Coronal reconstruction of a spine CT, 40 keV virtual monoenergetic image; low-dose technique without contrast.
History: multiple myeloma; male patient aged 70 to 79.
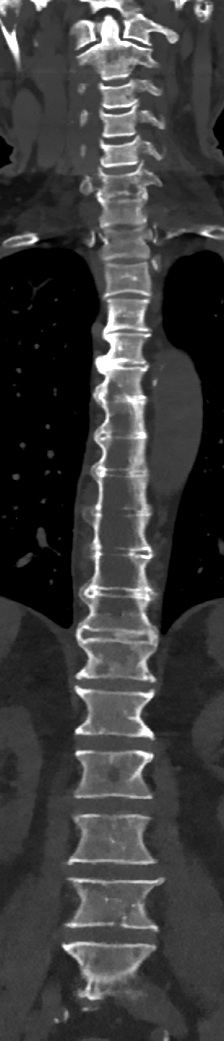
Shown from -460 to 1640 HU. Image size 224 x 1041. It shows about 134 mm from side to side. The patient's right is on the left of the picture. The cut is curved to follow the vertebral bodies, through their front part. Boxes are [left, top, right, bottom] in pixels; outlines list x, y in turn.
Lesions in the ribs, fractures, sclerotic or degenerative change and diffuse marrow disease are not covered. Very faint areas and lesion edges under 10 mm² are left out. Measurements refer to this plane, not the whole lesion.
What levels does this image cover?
Vertebrae in view: C1 to L5.
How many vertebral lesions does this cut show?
Twelve lytic lesions.
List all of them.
- 6 by 4 mm lytic lesion, at [104, 52, 111, 61].
- 6 by 4 mm lytic lesion, at [129, 184, 135, 192].
- 9 by 8 mm lytic lesion, at [107, 382, 120, 394].
- 13 by 11 mm lytic lesion, at [110, 412, 129, 430].
- 21 by 14 mm lytic lesion, at [105, 439, 130, 468].
- 24 by 19 mm lytic lesion, outline [112, 476, 122, 477, 126, 480, 127, 490, 132, 495, 133, 499, 130, 504, 126, 503, 118, 510, 102, 510, 102, 502, 104, 499, 104, 478].
- 26 by 20 mm lytic lesion, outline [104, 515, 123, 516, 131, 519, 132, 533, 137, 536, 134, 544, 113, 547, 103, 545, 99, 537, 99, 526].
- 26 by 19 mm lytic lesion, outline [103, 556, 122, 556, 129, 558, 134, 563, 137, 578, 133, 581, 134, 585, 132, 587, 103, 585, 99, 566, 103, 561].
- 24 by 12 mm lytic lesion, at [97, 597, 136, 616].
- 9 by 6 mm lytic lesion, at [96, 664, 108, 674].
- 10 by 8 mm lytic lesion, at [107, 766, 119, 782].
- 6 by 4 mm lytic lesion, at [133, 948, 140, 956].